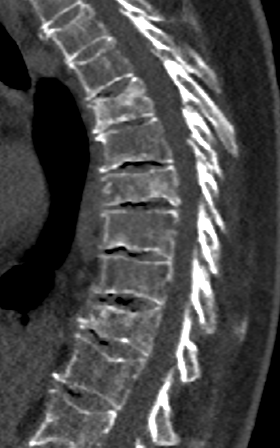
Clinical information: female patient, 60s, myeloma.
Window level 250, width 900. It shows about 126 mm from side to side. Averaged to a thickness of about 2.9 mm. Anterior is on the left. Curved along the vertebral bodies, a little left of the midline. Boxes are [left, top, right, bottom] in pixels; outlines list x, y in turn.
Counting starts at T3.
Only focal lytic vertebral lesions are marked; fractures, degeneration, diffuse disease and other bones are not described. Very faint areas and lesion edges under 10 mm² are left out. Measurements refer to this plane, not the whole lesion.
Sagittal CT reformat of the spine, standard (polyenergetic) image; non-contrast, dual-layer spectral CT.
The image shows T3 to L1.
Recorded lesions:
[{"label": "focal lytic lesion", "size": "partly visible", "location": "[38, 0, 57, 18]", "density": "attenuation near 70 HU"},
{"label": "focal lytic lesion", "size": "11 mm", "location": "[57, 32, 77, 51]", "density": "attenuation near 90 HU"},
{"label": "focal lytic lesion", "size": "8 mm", "location": "[80, 66, 96, 77]"},
{"label": "focal lytic lesion", "size": "5 mm", "location": "[115, 41, 122, 49]"},
{"label": "focal lytic lesion", "size": "6 mm", "location": "[112, 179, 120, 192]"},
{"label": "focal lytic lesion", "size": "9 mm", "location": "[107, 266, 115, 286]"},
{"label": "focal lytic lesion", "size": "5 mm", "location": "[159, 266, 167, 276]"}]